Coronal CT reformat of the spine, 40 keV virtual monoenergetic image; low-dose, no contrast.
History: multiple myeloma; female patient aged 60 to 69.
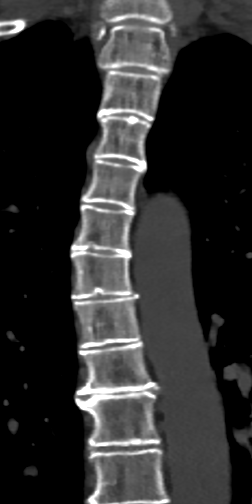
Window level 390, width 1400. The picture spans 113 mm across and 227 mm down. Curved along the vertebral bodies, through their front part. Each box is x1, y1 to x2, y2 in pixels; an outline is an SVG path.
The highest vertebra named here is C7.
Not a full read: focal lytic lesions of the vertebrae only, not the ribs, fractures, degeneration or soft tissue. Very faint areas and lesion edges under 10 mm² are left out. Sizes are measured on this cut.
Levels shown: C7 to T10.
Spine lesions on this image:
Osteolytic lesion, 15 by 5 mm, at x1=152 y1=34 x2=165 y2=66. Osteolytic lesion, 10 by 4 mm, at x1=122 y1=80 x2=142 y2=90. Osteolytic lesion, 6 by 4 mm, at x1=87 y1=232 x2=98 y2=242. Osteolytic lesion, 7 by 3 mm, at x1=89 y1=263 x2=96 y2=277. Osteolytic lesion, 15 by 11 mm, outline M98 307H102L104 312L107 311L113 315V333L115 336H93L91 323H95L94 326L97 335L108 333L104 328V323L97 317Z. 19 by 13 mm osteolytic lesion, outline M116 355H122V363L126 366L131 376L135 378L134 382H130L126 379L117 383H113L108 379L105 381L97 380L95 371H100L101 375L104 376L106 374V369L111 370L114 367L108 357L110 356L113 358Z. Osteolytic lesion, 14 by 8 mm, seen as 2 separate areas, of which the first was measured, outline M104 413L109 415L113 413L118 414V418L124 422L123 437H111L112 433L110 427L114 419L111 417L109 421H107Z and x1=131 y1=403 x2=143 y2=436. 18 by 8 mm osteolytic lesion, outline M116 463L124 466L125 486L123 493L125 496L121 501L111 498L112 494L109 492L111 490L109 486H113L117 481Z.
In all, eight osteolytic lesions on this image.